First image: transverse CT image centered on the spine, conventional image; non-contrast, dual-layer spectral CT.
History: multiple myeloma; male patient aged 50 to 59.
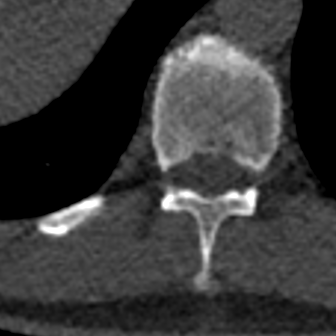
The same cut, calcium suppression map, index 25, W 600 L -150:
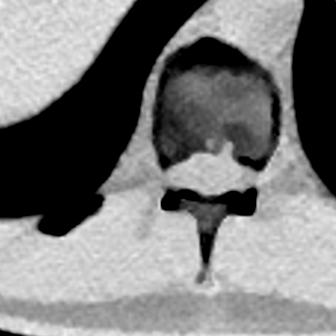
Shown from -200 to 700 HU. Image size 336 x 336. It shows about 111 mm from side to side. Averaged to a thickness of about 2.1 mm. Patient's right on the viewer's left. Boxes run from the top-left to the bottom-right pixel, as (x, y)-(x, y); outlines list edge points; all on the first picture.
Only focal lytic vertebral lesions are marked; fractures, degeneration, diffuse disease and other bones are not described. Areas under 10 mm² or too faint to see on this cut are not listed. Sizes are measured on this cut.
The slice lies in the thoracic spine.
The slice passes through T11.
T11 lies at (152, 35)-(282, 286).
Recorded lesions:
No lytic lesion was outlined on this cut.